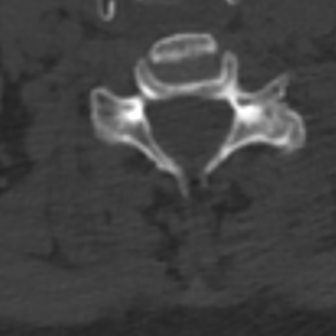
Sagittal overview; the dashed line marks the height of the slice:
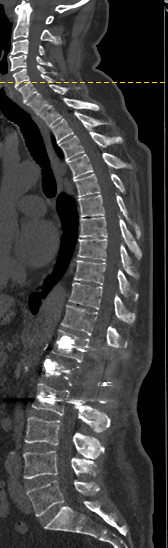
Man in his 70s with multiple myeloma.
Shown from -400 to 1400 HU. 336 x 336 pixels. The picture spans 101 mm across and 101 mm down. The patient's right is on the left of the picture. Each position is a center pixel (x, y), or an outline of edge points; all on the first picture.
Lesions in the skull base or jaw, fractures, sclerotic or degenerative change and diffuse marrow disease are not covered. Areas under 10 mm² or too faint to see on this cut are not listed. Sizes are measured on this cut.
Top picture: axial CT slice, enlarged on the vertebra, conventional image; unenhanced low-dose dual-energy scan.
Levels in the slice: C5 and C6.
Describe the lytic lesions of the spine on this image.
No lytic lesion was outlined on this cut.